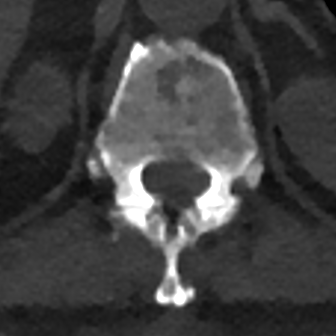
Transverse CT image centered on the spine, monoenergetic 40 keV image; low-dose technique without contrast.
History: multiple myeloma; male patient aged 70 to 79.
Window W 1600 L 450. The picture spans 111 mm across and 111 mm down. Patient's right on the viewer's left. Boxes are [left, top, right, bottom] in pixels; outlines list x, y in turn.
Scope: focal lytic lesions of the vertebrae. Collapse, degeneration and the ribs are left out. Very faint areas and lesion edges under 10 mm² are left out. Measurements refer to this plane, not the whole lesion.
Thoracic spine.
Findings:
| Label | Size on this cut | Position |
|---|---|---|
| focal osteolytic lesion | 19 x 12 mm | outline [191, 57, 206, 64, 212, 73, 200, 77, 183, 74, 174, 85, 174, 94, 177, 99, 170, 103, 157, 90, 159, 81, 155, 73, 173, 61, 178, 62, 180, 67, 185, 69, 187, 59] |